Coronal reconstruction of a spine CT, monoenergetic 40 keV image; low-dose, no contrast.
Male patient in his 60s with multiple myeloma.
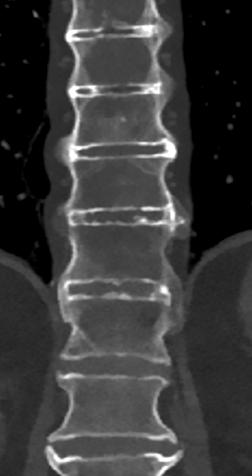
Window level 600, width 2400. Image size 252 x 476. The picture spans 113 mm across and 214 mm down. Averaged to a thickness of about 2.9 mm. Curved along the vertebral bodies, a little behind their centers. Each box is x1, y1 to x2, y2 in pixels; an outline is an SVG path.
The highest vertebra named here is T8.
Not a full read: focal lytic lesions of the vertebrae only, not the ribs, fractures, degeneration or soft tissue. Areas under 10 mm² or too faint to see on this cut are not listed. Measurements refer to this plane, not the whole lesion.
Levels shown: T8 to L3.
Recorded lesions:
[{"label": "focal lytic lesion", "size": "partly visible", "location": "x1=86 y1=0 x2=144 y2=28"},
{"label": "focal lytic lesion", "size": "31 x 21 mm", "location": "outline M116 38H139L146 46L151 62L145 80L127 81L122 85L119 82H95L90 78L82 62L90 57V50L98 40Z"},
{"label": "focal lytic lesion", "size": "20 x 9 mm", "location": "seen as 2 separate areas, of which the first was measured, x1=92 y1=97 x2=135 y2=117 and x1=132 y1=126 x2=139 y2=137"},
{"label": "focal lytic lesion", "size": "42 x 22 mm", "location": "outline M106 159H126L128 163L144 159L150 169H140L156 176L161 200L157 204L134 206L127 204L123 194L120 206L113 203L111 206L77 207L75 204L83 196L84 188L75 164L100 161L98 168L102 170Z"},
{"label": "focal lytic lesion", "size": "45 x 24 mm", "location": "outline M79 226L159 227L160 235L154 231L150 233V251L153 254L158 252L161 257V278L131 276L124 270L121 276L118 269L108 272V257L114 252L106 245L102 255L98 252L97 263L75 230Z"},
{"label": "focal lytic lesion", "size": "38 x 24 mm", "location": "seen as 3 separate areas, of which the first was measured, outline M90 299L161 304V314L151 327L154 332L150 342L145 344L146 351L132 350L126 340L124 347L121 343L117 347L104 344L98 347L78 323L84 306L79 308L77 303Z, x1=80 y1=339 x2=87 y2=349 and x1=69 y1=349 x2=78 y2=354"}]